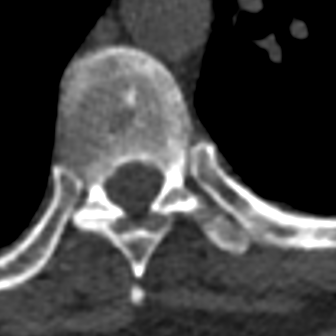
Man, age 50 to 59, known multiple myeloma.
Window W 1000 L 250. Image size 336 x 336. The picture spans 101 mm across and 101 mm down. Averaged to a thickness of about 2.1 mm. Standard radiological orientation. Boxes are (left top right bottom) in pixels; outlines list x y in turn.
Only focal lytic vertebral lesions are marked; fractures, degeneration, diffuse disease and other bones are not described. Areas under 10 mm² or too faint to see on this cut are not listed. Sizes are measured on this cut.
Axial CT slice, enlarged on the vertebra, standard (polyenergetic) image; non-contrast, dual-layer spectral CT.
The slice lies in the thoracic spine.
Vertebra: (77 49 248 253).
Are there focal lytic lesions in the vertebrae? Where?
No focal lytic lesion is marked on this image.